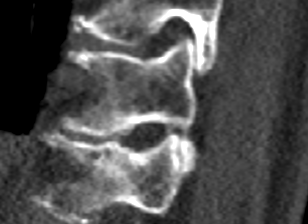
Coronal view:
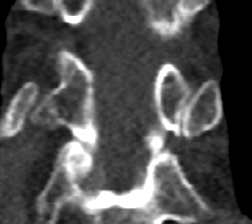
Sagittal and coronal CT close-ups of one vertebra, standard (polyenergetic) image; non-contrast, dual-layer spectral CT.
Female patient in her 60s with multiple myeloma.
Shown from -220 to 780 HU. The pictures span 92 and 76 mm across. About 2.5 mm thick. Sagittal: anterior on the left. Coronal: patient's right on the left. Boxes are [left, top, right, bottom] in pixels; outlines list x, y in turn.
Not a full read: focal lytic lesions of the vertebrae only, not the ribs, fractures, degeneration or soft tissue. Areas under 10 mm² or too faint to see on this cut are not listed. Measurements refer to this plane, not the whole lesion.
Thoracic spine.
Centered on T11. Also in view: T10 and T12.
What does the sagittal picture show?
- Osteolytic lesion, 16 x 9 mm, at [135, 81, 186, 112].
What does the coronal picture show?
- Osteolytic lesion, 9 x 6 mm, at [56, 90, 77, 117].
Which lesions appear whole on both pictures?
Sagittal [135, 81, 186, 112] matches coronal [56, 90, 77, 117]; AP 15 mm, transverse 6 mm, craniocaudal 9 mm.